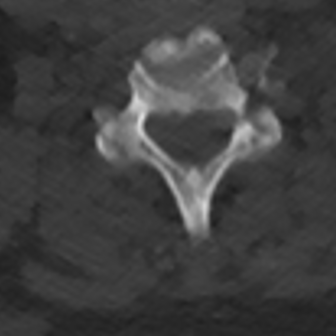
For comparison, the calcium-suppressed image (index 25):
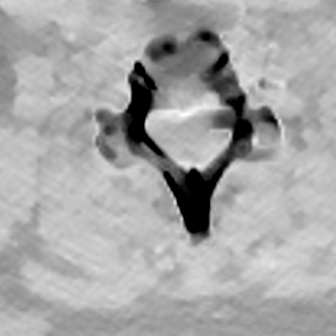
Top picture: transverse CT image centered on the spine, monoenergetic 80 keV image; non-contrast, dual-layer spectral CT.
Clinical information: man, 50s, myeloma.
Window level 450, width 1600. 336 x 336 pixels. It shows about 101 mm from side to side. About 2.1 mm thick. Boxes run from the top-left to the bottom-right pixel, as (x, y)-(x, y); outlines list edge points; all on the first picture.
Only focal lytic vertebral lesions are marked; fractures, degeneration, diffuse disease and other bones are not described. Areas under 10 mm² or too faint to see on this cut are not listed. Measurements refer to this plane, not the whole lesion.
The slice lies in the cervical spine.
Levels in the slice: C5, C6 and C7.
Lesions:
No lytic lesion was outlined on this cut.